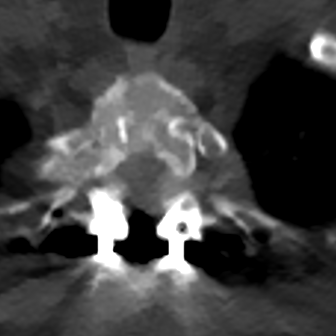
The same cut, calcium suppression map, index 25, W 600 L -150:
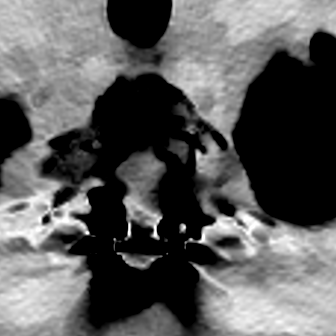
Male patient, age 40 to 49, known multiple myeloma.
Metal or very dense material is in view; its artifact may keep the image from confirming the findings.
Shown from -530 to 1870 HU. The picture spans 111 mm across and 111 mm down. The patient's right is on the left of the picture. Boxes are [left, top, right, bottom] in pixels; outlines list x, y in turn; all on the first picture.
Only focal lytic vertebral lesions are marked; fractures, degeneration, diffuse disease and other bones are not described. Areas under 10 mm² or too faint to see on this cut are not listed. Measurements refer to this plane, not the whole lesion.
Top picture: transverse CT image centered on the spine, monoenergetic 40 keV image; unenhanced low-dose dual-energy scan.
The slice lies in the thoracic spine.
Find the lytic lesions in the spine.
No lytic lesion was outlined on this cut.